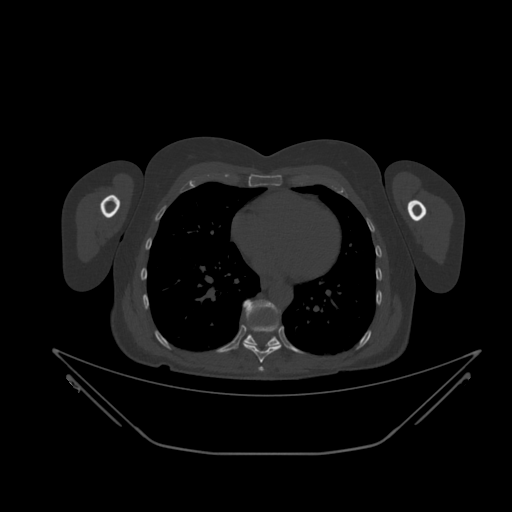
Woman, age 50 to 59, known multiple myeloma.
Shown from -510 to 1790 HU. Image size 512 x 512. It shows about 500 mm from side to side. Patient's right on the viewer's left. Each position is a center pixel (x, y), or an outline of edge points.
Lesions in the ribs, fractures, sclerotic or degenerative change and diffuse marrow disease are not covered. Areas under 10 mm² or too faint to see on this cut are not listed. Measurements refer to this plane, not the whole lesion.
CT, axial slice, full field of view, conventional image; unenhanced low-dose dual-energy scan.
Region: thoracic spine.
Levels in the slice: T9 and T10.
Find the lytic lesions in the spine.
No focal lytic lesion is marked on this image.